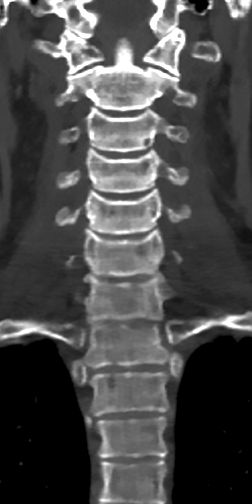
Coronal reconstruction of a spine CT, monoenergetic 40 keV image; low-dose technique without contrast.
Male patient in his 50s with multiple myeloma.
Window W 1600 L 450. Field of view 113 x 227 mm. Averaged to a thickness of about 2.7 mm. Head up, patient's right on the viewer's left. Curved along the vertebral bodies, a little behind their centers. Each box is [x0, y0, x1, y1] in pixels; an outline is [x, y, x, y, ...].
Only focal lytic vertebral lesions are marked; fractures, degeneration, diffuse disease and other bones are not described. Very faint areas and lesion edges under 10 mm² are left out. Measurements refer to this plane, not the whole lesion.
Levels shown: C1 to T4.
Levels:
C1: [36, 29, 220, 75]
C2: [57, 50, 194, 110]
C3: [59, 107, 188, 151]
C4: [57, 149, 188, 192]
C5: [55, 189, 190, 233]
C6: [66, 229, 181, 275]
C7: [84, 275, 168, 320]
T1: [84, 325, 168, 367]
T2: [90, 372, 168, 415]
T3: [98, 417, 167, 457]
T4: [100, 462, 166, 503]
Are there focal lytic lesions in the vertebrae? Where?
[{"label": "lytic lesion", "size": "5 x 2 mm", "location": "[92, 120, 103, 125]"},
{"label": "lytic lesion", "size": "6 x 2 mm", "location": "[88, 240, 93, 253]"},
{"label": "lytic lesion", "size": "6 x 5 mm", "location": "[135, 246, 146, 256]"},
{"label": "lytic lesion", "size": "5 x 3 mm", "location": "[108, 377, 114, 387]"},
{"label": "lytic lesion", "size": "6 x 2 mm", "location": "[153, 476, 158, 488]"}]